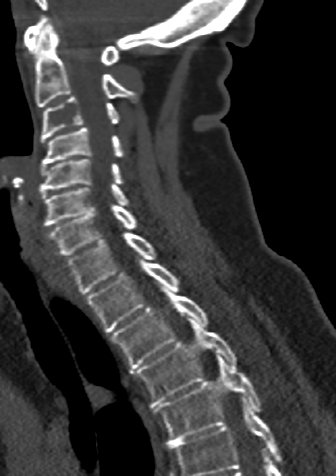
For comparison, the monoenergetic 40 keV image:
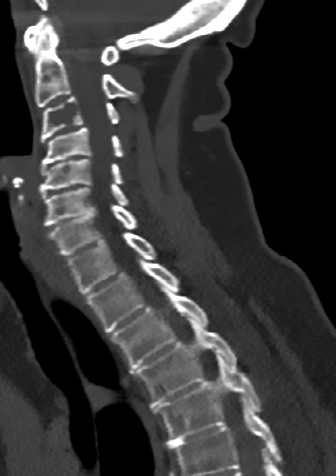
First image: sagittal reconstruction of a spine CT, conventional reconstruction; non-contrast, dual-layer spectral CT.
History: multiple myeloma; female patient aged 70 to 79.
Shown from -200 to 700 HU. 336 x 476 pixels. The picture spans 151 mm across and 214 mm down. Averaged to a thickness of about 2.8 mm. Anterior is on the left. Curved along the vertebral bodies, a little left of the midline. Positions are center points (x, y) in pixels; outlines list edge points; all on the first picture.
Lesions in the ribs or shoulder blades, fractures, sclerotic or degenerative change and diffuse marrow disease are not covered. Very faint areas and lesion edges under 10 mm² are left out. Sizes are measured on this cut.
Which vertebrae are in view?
The image shows C1 to T7.
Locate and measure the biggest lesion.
Lytic lesion, 14 by 10 mm, at center (63, 114); attenuation near 50 HU.
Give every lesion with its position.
Lytic lesion, 14 by 10 mm, at center (63, 114); attenuation near 50 HU.
Lytic lesion, 5 by 3 mm, at center (65, 168).
Lytic lesion, 8 by 5 mm, at center (176, 422).